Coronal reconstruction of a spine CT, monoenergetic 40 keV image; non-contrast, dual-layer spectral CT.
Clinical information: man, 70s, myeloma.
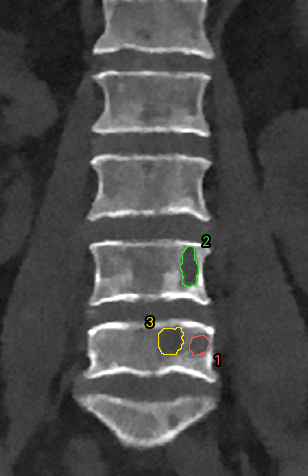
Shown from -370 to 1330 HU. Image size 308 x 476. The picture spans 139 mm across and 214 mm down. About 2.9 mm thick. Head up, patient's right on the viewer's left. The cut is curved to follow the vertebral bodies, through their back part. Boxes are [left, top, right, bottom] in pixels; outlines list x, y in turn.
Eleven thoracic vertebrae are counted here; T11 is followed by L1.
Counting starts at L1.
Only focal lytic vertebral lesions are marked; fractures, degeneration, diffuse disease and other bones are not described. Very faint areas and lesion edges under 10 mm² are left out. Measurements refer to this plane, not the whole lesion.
Vertebrae in view: L1 to L5.
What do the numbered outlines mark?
1. 10 mm lytic lesion, at [190, 336, 208, 354].
2. 18 mm lytic lesion, at [181, 247, 197, 285].
3. 14 mm lytic lesion, at [159, 328, 182, 353].